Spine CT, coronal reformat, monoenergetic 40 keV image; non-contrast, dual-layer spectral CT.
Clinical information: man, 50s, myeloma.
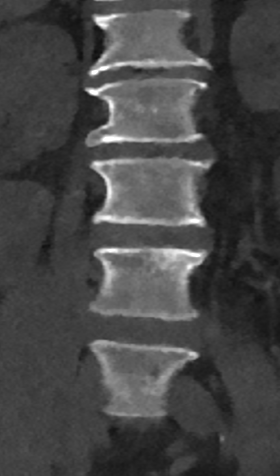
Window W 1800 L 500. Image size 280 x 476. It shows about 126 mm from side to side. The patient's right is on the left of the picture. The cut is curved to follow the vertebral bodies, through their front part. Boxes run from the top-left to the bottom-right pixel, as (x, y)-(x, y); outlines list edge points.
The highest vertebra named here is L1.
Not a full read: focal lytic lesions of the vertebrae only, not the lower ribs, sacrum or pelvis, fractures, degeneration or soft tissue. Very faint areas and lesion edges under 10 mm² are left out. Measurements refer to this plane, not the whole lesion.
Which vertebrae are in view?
Levels shown: L1 to L5.
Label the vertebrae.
L1: (90, 10)-(207, 73); L2: (85, 79)-(205, 145); L3: (92, 159)-(210, 225); L4: (90, 248)-(206, 320); L5: (90, 341)-(197, 416)
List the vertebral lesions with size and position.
No lytic lesion was outlined on this cut.